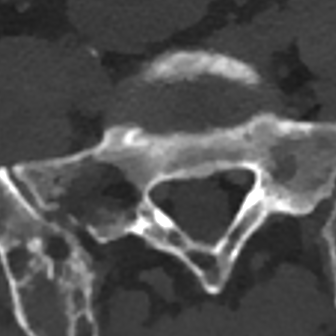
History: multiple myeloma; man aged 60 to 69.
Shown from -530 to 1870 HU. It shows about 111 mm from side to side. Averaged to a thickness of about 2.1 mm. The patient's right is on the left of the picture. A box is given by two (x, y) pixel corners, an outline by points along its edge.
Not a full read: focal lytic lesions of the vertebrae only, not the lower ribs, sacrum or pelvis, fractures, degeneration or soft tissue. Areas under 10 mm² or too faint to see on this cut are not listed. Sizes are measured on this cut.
Axial CT of the spine, zoomed in, monoenergetic 40 keV image; unenhanced low-dose dual-energy scan.
The slice lies in the lumbar spine.
The slice passes through L5.
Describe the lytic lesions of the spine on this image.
No lytic lesion is recorded on this cut.